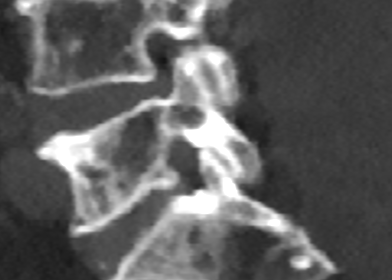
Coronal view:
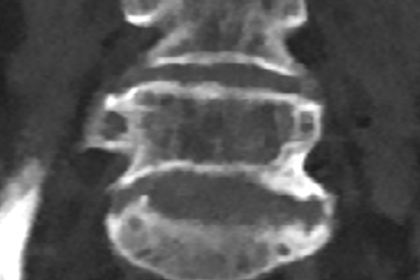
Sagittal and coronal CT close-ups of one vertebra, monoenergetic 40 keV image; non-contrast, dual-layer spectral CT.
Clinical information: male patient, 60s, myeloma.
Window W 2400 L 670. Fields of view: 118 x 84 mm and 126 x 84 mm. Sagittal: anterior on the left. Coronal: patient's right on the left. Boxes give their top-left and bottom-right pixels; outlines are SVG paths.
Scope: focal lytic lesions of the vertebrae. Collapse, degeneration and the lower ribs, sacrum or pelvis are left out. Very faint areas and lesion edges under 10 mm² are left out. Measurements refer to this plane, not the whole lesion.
Lumbar spine.
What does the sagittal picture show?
| Label | Size on this cut | Position |
|---|---|---|
| osteolytic lesion | partly shown | outline M121 0H137L143 7V17L130 31V43L124 47L133 64L84 79L76 74L74 61L82 49V35L64 27L58 44H50L46 16L60 14L64 4L87 2L98 8L112 6L111 16L116 17Z |
| osteolytic lesion | 18 mm | x1=121 y1=112 x2=153 y2=171 |
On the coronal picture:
| Label | Size on this cut | Position |
|---|---|---|
| osteolytic lesion | 13 mm | x1=196 y1=9 x2=221 y2=50 |
| osteolytic lesion | 19 mm | x1=178 y1=99 x2=225 y2=160 |
| osteolytic lesion | 17 mm | x1=252 y1=104 x2=280 y2=159 |
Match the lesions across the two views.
The lesion at x1=121 y1=112 x2=153 y2=171 (sagittal) is the one at x1=252 y1=104 x2=280 y2=159 (coronal): 10 mm front to back, 8 mm side to side, 18 mm tall.